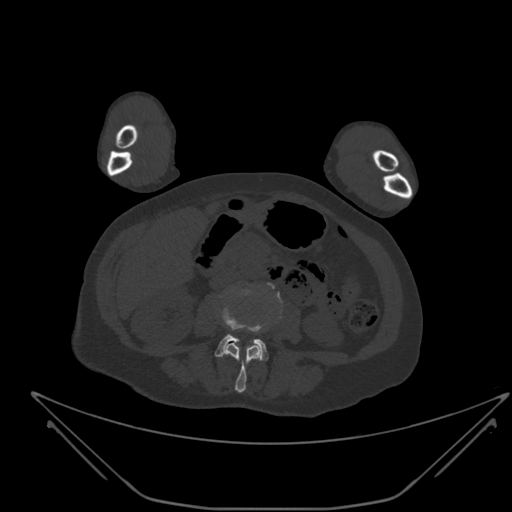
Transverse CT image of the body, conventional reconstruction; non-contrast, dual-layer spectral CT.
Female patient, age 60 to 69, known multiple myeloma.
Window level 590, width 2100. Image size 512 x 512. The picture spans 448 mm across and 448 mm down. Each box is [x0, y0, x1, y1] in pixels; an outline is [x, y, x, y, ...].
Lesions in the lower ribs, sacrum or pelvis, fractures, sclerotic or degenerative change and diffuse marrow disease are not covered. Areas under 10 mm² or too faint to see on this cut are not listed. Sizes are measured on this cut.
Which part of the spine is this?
The slice lies in the lumbar spine.
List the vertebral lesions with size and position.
No lytic lesion is recorded on this cut.